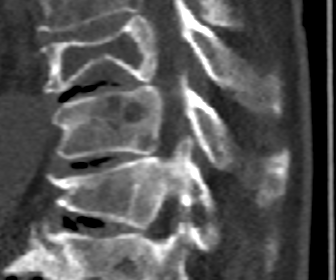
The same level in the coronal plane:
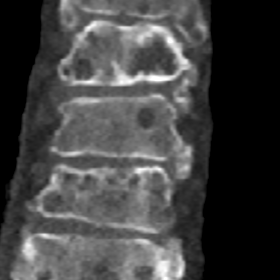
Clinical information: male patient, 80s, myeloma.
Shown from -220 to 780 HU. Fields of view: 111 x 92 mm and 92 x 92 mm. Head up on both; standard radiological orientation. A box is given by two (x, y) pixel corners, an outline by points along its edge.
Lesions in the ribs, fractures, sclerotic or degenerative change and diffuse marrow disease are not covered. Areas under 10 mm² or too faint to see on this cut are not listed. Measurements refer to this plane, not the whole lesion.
Spine CT, one level in sagittal and coronal reformats, conventional reconstruction; low-dose technique without contrast.
The pictures show the thoracic spine.
The pictures are centered on T10. Neighbors in view: T8, T9, T11 and T12.
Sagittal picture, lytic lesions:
- Osteolytic lesion, 5 x 3 mm, at (79, 3)-(89, 17).
- Osteolytic lesion, 26 x 11 mm, outline (121, 35) (126, 35) (136, 45) (139, 54) (139, 63) (136, 66) (104, 52) (90, 58) (68, 77) (64, 77) (64, 54) (68, 48) (97, 46) (113, 41).
- Osteolytic lesion, 5 x 4 mm, at (108, 95)-(119, 110).
- Osteolytic lesion, 8 x 6 mm, at (124, 102)-(145, 121).
- Osteolytic lesion, 5 x 3 mm, at (140, 136)-(153, 148).
- Osteolytic lesion, 7 x 6 mm, at (114, 257)-(134, 275).
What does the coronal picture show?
Osteolytic lesion, 7 x 6 mm, at (73, 59)-(92, 78).
Osteolytic lesion, 15 x 11 mm, at (129, 41)-(172, 73).
Osteolytic lesion, 7 x 5 mm, at (138, 108)-(154, 127).
Osteolytic lesion, partly visible, at (138, 267)-(151, 279).
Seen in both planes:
Sagittal (64, 35)-(139, 77) matches coronal (129, 41)-(172, 73); AP 25 mm, transverse 14 mm, craniocaudal 14 mm.
Sagittal (124, 102)-(145, 121) matches coronal (138, 108)-(154, 127); AP 7 mm, transverse 5 mm, craniocaudal 6 mm.